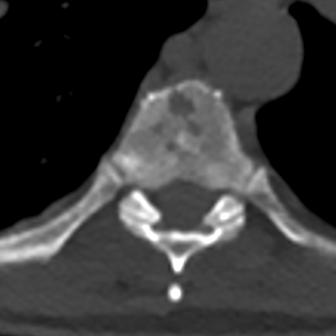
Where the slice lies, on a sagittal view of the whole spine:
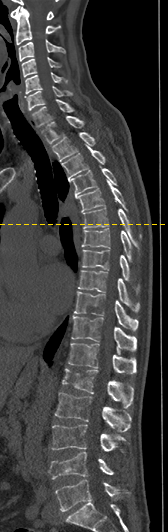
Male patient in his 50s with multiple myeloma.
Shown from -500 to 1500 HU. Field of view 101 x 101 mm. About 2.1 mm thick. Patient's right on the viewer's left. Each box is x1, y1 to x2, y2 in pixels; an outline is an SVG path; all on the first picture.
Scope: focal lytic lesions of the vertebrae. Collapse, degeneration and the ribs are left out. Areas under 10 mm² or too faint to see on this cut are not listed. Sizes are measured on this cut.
First image: spine CT, axial close-up, 40 keV virtual monoenergetic image; low-dose technique without contrast.
Levels in the slice: T6 and T7.
T6 lies at x1=113 y1=80 x2=250 y2=270.
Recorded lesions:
- Focal lytic lesion, 8 by 6 mm, outline M176 93H181L191 102L194 109L191 113L183 115L169 110L168 101Z.